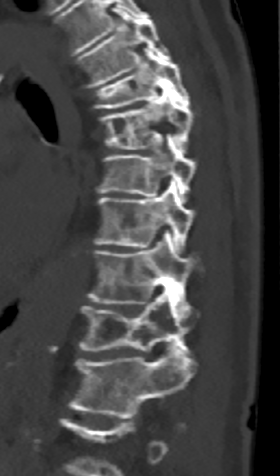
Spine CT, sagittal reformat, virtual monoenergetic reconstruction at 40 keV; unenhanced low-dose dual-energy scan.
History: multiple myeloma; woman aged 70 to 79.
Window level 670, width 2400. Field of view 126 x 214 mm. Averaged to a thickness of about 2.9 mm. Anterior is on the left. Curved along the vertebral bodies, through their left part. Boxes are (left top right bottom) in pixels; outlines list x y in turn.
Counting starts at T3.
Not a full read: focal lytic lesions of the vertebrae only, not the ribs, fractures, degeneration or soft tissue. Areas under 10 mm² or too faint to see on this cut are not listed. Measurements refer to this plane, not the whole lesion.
Vertebrae in view: T3 to L1.
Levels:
T3: (48 0 70 12); T4: (56 0 146 52); T5: (78 9 170 84); T6: (98 49 189 108); T7: (102 90 192 153); T8: (97 137 194 199); T9: (95 181 194 249); T10: (91 233 198 311); T11: (80 293 195 350); T12: (69 346 194 417); L1: (60 420 167 475)
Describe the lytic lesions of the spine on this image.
7 mm focal osteolytic lesion, at (112 118 124 133).
5 mm focal osteolytic lesion, at (136 178 144 187).
9 mm focal osteolytic lesion, at (121 210 137 227).
7 mm focal osteolytic lesion, at (125 258 131 272).
14 mm focal osteolytic lesion, in 2 parts (size of the first), (96 318 126 340) and (134 328 150 344).